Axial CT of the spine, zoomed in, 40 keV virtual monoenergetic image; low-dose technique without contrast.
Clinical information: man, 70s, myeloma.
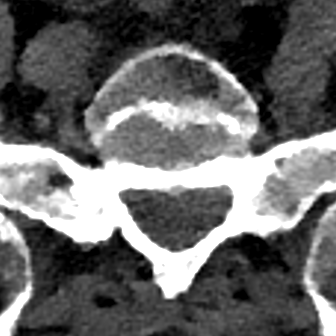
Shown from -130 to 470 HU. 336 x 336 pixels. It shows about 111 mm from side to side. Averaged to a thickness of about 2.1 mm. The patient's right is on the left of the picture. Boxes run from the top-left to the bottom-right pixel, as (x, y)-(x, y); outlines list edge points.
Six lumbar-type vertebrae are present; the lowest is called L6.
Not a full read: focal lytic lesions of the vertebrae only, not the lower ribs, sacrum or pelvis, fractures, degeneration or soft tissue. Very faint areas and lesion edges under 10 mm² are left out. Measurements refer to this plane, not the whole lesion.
The slice lies in the lumbar spine.
Vertebra: (85, 47)-(258, 135).
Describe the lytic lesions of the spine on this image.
- Osteolytic lesion, 11 x 7 mm, seen as 2 separate areas, of which the first was measured, (189, 74)-(217, 97) and outline (170, 56) (176, 56) (180, 61) (186, 59) (192, 66) (200, 62) (202, 66) (198, 73) (189, 75) (184, 69) (180, 72) (168, 60).